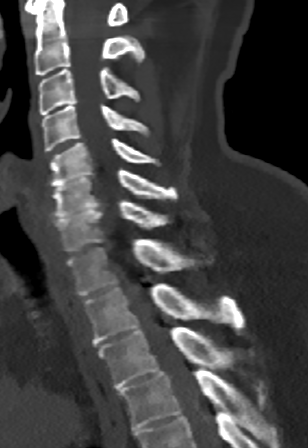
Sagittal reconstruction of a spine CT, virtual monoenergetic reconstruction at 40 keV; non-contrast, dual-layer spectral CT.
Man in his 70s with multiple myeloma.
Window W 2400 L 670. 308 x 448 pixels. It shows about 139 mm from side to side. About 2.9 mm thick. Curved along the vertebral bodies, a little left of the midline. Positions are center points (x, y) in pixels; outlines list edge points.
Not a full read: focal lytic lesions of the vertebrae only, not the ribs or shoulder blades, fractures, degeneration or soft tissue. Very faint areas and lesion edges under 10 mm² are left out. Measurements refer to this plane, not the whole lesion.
Levels shown: C1 to T5.
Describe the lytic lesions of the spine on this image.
No focal lytic lesion is marked on this image.